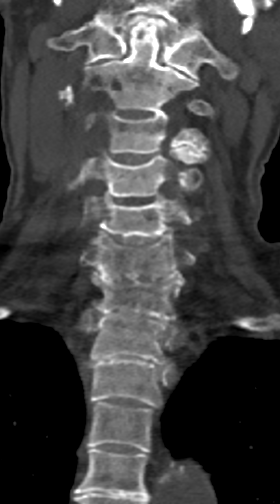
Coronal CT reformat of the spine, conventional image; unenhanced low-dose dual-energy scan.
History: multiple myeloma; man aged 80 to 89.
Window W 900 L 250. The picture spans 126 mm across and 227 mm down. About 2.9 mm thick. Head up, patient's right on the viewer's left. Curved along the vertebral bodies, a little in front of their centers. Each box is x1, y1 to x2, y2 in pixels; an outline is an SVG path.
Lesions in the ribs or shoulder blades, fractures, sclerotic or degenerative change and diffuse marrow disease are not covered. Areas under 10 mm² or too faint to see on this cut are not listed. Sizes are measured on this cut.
Vertebrae in view: C1 to T5.
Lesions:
[{"label": "lytic lesion", "size": "6 mm", "location": "x1=89 y1=75 x2=101 y2=85"},
{"label": "lytic lesion", "size": "6 mm", "location": "x1=111 y1=79 x2=121 y2=91"},
{"label": "lytic lesion", "size": "6 mm", "location": "x1=144 y1=212 x2=157 y2=220"},
{"label": "lytic lesion", "size": "6 mm", "location": "x1=98 y1=474 x2=110 y2=481"}]